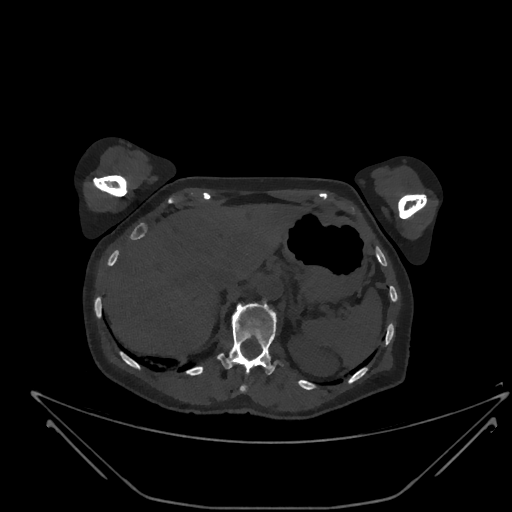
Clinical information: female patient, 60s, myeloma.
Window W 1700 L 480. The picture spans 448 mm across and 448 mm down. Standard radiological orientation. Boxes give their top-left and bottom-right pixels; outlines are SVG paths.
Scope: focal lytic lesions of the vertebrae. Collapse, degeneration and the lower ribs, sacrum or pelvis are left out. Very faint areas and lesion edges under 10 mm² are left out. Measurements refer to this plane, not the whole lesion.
Transverse CT image of the body, 40 keV virtual monoenergetic image; low-dose technique without contrast.
Lumbar spine.
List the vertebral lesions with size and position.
No focal lytic lesion is marked on this image.